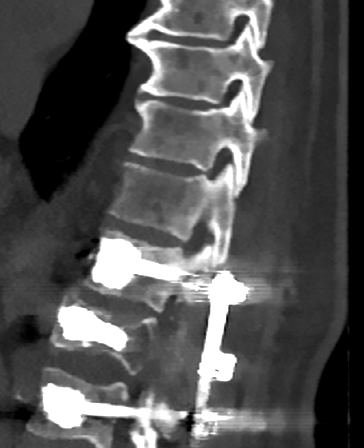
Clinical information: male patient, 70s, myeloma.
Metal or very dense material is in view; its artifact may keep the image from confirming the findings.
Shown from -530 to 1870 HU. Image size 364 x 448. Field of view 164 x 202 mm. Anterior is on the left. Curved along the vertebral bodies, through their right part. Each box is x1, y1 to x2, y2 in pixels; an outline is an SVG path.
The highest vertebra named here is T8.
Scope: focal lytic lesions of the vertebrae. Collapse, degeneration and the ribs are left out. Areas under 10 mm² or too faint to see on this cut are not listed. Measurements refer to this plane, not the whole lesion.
Sagittal CT reformat of the spine, virtual monoenergetic reconstruction at 40 keV; unenhanced low-dose dual-energy scan.
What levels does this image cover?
Levels shown: T8 to L2.
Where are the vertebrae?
T8: x1=131 y1=0 x2=273 y2=48; T9: x1=128 y1=25 x2=270 y2=119; T10: x1=130 y1=89 x2=257 y2=190; T11: x1=111 y1=163 x2=238 y2=265; T12: x1=91 y1=231 x2=210 y2=311; L1: x1=50 y1=305 x2=155 y2=374; L2: x1=26 y1=369 x2=175 y2=447
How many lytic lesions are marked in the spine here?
One focal lytic lesion.
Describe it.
- Partly shown focal lytic lesion, at x1=180 y1=0 x2=203 y2=23.